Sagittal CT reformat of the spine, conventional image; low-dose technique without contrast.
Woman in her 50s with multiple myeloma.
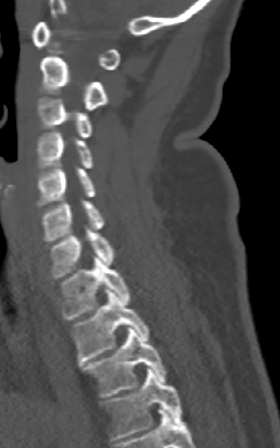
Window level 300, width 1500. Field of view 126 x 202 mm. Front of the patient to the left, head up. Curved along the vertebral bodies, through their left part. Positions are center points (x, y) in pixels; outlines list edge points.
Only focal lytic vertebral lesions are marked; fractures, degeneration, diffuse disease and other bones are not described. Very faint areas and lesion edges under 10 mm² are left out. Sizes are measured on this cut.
The image shows C1 to T5.
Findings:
No lytic lesion is recorded on this cut.